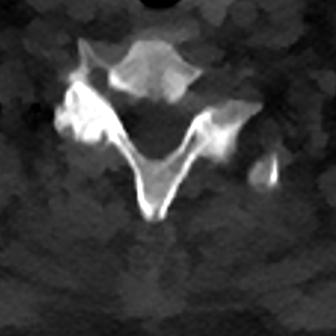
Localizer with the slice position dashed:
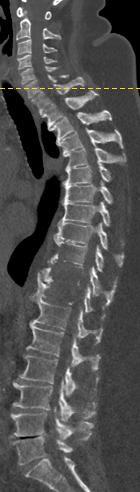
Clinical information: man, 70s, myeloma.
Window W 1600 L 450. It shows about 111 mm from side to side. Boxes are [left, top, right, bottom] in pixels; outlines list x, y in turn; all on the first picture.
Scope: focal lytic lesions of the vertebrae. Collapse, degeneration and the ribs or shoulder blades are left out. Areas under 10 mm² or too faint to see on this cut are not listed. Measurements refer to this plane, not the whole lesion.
Top picture: axial CT of the spine, zoomed in, monoenergetic 40 keV image; unenhanced low-dose dual-energy scan.
Levels in the slice: C6, C7 and T1.
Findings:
No lytic lesion is recorded on this cut.